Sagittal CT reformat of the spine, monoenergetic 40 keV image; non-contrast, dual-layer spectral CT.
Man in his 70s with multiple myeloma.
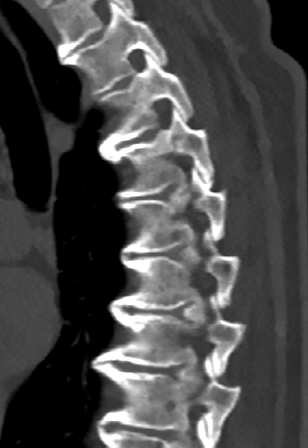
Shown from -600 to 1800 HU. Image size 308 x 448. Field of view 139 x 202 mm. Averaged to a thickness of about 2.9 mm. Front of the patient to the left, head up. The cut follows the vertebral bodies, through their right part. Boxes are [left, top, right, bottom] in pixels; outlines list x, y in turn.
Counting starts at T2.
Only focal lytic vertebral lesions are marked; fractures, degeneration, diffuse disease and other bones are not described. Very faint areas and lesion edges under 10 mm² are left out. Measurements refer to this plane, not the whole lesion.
Levels shown: T2 to T10.
Findings:
0.5 x 0.3 cm lytic lesion, at [165, 403, 174, 411].